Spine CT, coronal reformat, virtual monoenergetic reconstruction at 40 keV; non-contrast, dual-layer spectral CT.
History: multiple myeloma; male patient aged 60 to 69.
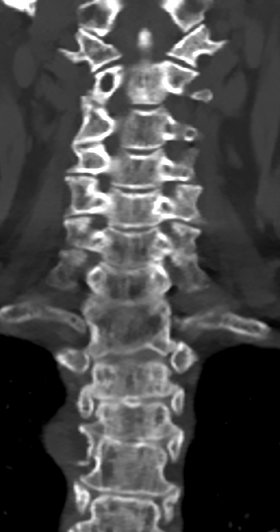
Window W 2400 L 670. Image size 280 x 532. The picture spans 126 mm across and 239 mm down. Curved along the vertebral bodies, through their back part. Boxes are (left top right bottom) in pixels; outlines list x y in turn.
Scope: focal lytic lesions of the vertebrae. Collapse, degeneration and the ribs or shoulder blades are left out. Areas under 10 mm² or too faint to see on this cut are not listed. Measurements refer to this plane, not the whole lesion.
Vertebrae in view: C1 to T5.
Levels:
C1: (61 24 225 70); C2: (89 33 212 103); C3: (73 98 197 149); C4: (69 144 194 188); C5: (65 177 201 227); C6: (63 217 200 266); C7: (49 250 207 305); T1: (85 301 171 356); T2: (91 360 173 401); T3: (93 400 175 439); T4: (83 440 170 495); T5: (80 496 163 531)
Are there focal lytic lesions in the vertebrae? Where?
7 x 5 mm lytic lesion, at (102 75 112 89). Lytic lesion, 13 x 8 mm, at (135 116 153 141). 9 x 4 mm lytic lesion, at (107 279 117 297). 6 x 5 mm lytic lesion, at (128 285 140 295). Lytic lesion, 7 x 6 mm, at (97 317 111 330). 20 x 7 mm lytic lesion, outline (152 316 158 316 160 319 160 325 155 332 150 331 144 333 142 336 128 343 122 342 124 336 129 331 137 332 144 321). 11 x 8 mm lytic lesion, at (122 409 142 425). Lytic lesion, 16 x 6 mm, at (102 449 116 484). Lytic lesion, 8 x 6 mm, at (141 507 153 525).
Total: nine lytic lesions. The largest measures 20 x 7 mm.